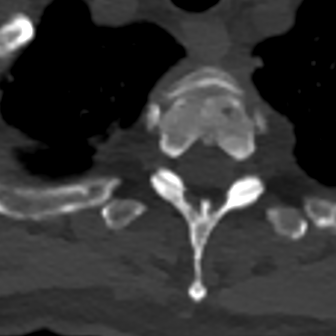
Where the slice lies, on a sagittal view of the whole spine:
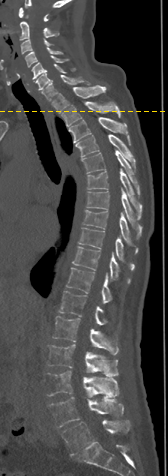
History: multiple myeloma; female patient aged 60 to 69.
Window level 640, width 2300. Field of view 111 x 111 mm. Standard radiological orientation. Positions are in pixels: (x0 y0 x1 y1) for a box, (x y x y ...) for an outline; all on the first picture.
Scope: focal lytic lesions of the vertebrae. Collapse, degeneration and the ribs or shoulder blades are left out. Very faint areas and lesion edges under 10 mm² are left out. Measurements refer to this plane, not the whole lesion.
First image: axial CT slice, enlarged on the vertebra, virtual monoenergetic reconstruction at 40 keV; low-dose, no contrast.
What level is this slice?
Levels in the slice: T1, T2 and T3.
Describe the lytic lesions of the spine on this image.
No lytic lesion is recorded on this cut.